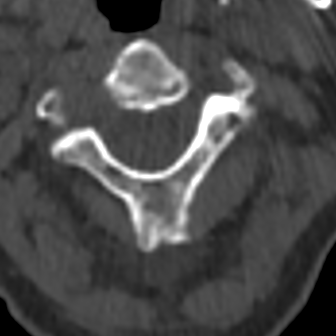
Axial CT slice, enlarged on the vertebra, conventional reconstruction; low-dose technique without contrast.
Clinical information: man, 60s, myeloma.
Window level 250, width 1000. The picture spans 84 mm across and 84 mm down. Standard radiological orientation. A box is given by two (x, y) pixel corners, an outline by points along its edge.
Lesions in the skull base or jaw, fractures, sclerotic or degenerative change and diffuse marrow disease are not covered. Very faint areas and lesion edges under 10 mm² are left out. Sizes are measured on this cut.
Level: C2.
Spine lesions on this image:
No focal lytic lesion is marked on this image.